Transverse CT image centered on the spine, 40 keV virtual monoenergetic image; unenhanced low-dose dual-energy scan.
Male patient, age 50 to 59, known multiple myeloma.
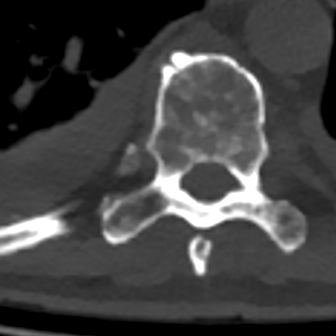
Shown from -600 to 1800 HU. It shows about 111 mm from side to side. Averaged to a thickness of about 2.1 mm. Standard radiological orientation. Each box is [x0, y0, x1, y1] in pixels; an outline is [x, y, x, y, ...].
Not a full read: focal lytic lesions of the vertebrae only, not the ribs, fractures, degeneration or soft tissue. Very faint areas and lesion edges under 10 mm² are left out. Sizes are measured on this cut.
The slice lies in the thoracic spine.
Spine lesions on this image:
30 x 25 mm osteolytic lesion, in 2 parts (size of the first), outline [219, 71, 232, 71, 237, 82, 251, 87, 250, 100, 255, 103, 255, 109, 247, 116, 242, 114, 231, 130, 219, 126, 223, 116, 215, 108, 205, 113, 194, 110, 192, 123, 197, 126, 198, 135, 205, 137, 212, 131, 215, 133, 215, 152, 205, 153, 187, 143, 193, 133, 187, 124, 182, 124, 178, 114, 164, 100, 164, 95, 174, 91, 188, 102, 199, 97, 214, 99, 216, 95, 210, 84] and outline [166, 128, 173, 128, 180, 132, 180, 144, 176, 150, 189, 158, 183, 167, 166, 165, 161, 157, 164, 141, 158, 137, 158, 133].
Total: one osteolytic lesion.